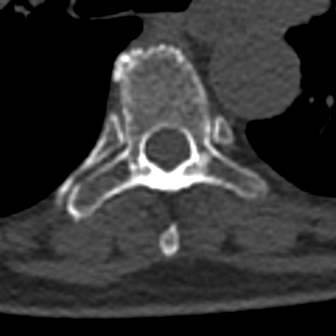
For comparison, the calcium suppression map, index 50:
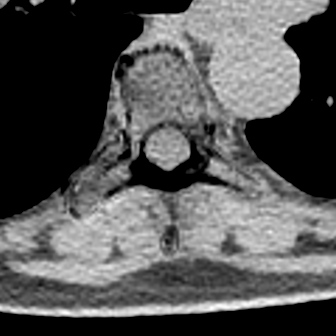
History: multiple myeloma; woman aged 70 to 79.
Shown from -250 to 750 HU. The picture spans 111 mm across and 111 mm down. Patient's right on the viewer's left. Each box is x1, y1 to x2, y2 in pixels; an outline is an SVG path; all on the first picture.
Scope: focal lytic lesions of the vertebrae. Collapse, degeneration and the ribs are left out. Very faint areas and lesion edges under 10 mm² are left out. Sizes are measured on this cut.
Top picture: axial CT slice, enlarged on the vertebra, conventional image; non-contrast, dual-layer spectral CT.
Region: thoracic spine.
Lesions:
| Finding | Size | Location |
|---|---|---|
| focal lytic lesion | 16 mm | outline M147 59H151L155 64H158L161 59H171L178 73L174 71L172 77L163 80L152 72L146 77L143 76L141 82L138 79L135 88L129 74L135 68L141 67Z |